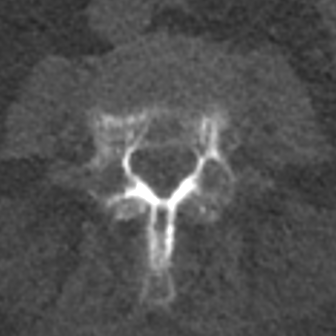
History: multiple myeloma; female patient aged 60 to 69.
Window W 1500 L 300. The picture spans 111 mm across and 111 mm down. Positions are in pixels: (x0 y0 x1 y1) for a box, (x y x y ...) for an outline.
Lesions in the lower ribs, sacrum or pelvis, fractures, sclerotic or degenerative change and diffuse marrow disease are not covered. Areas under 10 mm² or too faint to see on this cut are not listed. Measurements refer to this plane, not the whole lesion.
Axial CT slice, enlarged on the vertebra, standard (polyenergetic) image; unenhanced low-dose dual-energy scan.
Lumbar spine.
The slice cuts parts of L3 and L4.
The vertebra's cross-section is at (73 107 242 304).
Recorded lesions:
- 1.1 x 0.6 cm focal lytic lesion, at (148 118 181 137); about 50 HU inside.